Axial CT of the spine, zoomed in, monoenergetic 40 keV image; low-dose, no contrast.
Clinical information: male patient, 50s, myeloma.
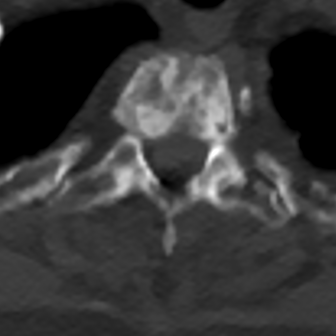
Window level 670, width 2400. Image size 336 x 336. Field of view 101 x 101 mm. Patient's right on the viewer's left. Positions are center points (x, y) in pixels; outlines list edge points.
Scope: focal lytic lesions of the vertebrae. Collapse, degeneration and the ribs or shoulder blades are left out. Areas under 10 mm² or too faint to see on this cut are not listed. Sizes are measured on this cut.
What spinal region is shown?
The slice lies in the thoracic spine.
Levels in the slice: T2 and T3.
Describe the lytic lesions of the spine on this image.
- Focal lytic lesion, 8 x 4 mm, at center (154, 87).
- Focal lytic lesion, 9 x 5 mm, seen as 2 separate areas, of which the first was measured, center (185, 70) and center (208, 73).
- Focal lytic lesion, 5 x 4 mm, at center (124, 156).